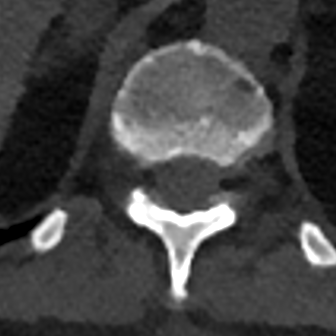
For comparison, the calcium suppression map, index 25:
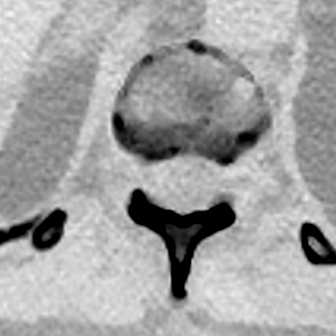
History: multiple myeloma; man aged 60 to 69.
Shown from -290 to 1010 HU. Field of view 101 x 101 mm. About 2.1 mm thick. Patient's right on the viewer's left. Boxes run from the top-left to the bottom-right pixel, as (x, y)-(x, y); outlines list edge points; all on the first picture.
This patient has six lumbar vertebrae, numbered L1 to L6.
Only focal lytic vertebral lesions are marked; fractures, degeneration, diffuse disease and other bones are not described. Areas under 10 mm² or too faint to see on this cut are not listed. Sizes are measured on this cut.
Top picture: transverse CT image centered on the spine, 40 keV virtual monoenergetic image; unenhanced low-dose dual-energy scan.
Thoracic and lumbar spine.
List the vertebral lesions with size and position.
Osteolytic lesion, 0.6 x 0.4 cm, at (235, 78)-(253, 92).
In all, one osteolytic lesion on this image.